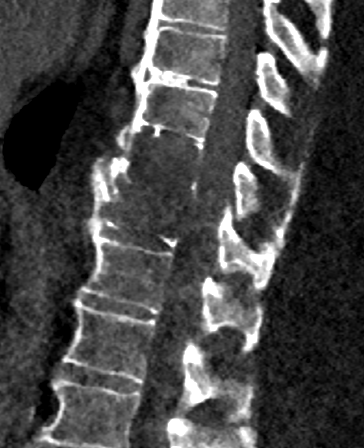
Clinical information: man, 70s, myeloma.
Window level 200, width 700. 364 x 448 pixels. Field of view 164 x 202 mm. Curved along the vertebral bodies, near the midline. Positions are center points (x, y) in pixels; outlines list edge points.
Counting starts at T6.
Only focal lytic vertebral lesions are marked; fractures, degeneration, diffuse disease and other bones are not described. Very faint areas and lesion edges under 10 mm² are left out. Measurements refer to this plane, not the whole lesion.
Spine CT, sagittal reformat, standard (polyenergetic) image; low-dose, no contrast.
Levels shown: T6 to L2.
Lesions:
[{"label": "lytic lesion", "size": "16 x 9 mm", "location": "center (165, 48)"},
{"label": "lytic lesion", "size": "17 x 7 mm", "location": "outline (164, 87) (169, 88) (165, 93) (167, 100) (161, 105) (158, 116) (154, 119) (149, 119) (151, 115) (151, 99)"},
{"label": "lytic lesion", "size": "48 x 32 mm", "location": "outline (137, 137) (190, 143) (198, 152) (189, 169) (191, 192) (184, 201) (177, 236) (153, 233) (146, 218) (132, 220) (125, 215) (131, 204) (123, 200) (120, 189) (132, 182) (128, 172)"},
{"label": "lytic lesion", "size": "12 x 9 mm", "location": "center (133, 289)"}]